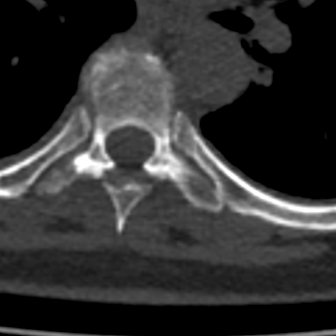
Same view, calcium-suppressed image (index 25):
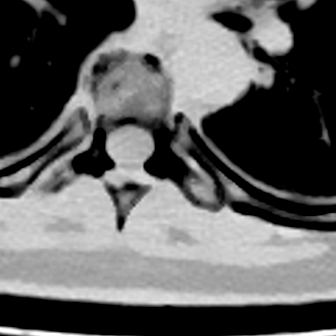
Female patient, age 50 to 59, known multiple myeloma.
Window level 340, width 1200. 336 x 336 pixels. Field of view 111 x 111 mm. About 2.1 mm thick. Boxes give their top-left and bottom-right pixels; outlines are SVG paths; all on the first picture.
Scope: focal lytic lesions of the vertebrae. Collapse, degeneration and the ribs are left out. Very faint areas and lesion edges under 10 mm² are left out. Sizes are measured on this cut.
Top picture: axial CT slice, enlarged on the vertebra, conventional image; low-dose technique without contrast.
Region: thoracic spine.
The vertebra's cross-section is at x1=38 y1=68 x2=221 y2=211.
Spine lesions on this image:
No focal lytic lesion is marked on this image.